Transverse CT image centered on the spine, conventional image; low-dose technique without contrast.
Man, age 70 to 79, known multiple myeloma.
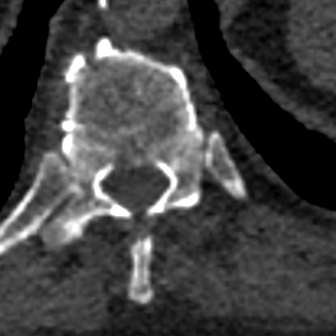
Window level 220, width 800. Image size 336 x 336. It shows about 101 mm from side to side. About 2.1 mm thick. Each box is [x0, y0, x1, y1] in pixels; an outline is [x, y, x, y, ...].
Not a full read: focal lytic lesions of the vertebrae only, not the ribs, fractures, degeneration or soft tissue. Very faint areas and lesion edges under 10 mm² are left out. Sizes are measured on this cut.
The slice lies in the thoracic spine.
The vertebra's cross-section is at [43, 40, 202, 247].
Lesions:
10 x 6 mm focal lytic lesion, in 2 parts (size of the first), outline [127, 74, 130, 75, 131, 93, 141, 102, 133, 106, 118, 96, 115, 86, 115, 80] and outline [106, 100, 116, 106, 114, 112, 117, 116, 117, 125, 112, 126, 109, 122, 104, 130, 95, 120, 101, 116, 102, 110, 106, 113, 108, 111]. 4 x 4 mm focal lytic lesion, at [115, 157, 127, 169].
Summary: two focal lytic lesions. Largest: 10 x 6 mm.